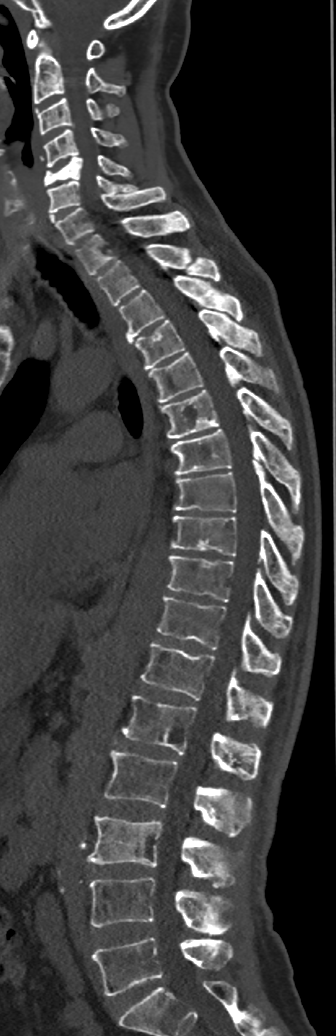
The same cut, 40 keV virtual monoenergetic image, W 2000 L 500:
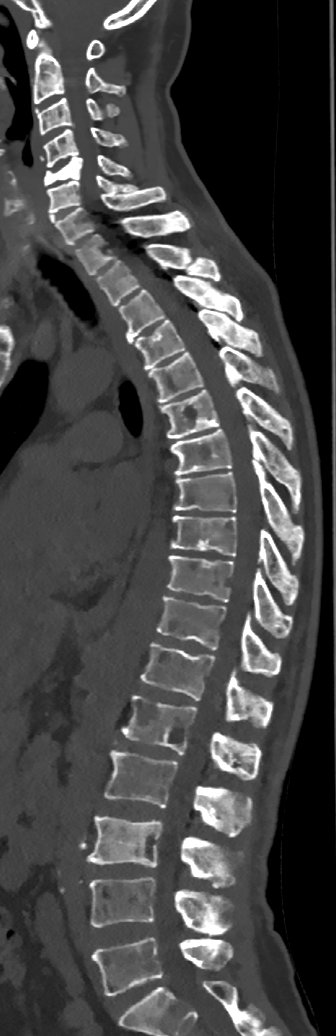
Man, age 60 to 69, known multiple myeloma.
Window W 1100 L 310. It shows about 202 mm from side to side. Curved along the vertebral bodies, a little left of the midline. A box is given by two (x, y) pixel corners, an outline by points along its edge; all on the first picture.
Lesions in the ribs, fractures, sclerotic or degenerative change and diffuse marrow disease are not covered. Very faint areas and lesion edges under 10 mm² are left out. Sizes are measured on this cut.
First image: spine CT, sagittal reformat, conventional image; low-dose technique without contrast.
Vertebrae in view: C1 to L5.
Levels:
C1: (26, 30)-(104, 58); C2: (33, 53)-(125, 103); C3: (35, 98)-(118, 134); C4: (43, 127)-(125, 166); C5: (44, 155)-(130, 184); C6: (48, 176)-(136, 214); C7: (50, 187)-(165, 244); T1: (76, 211)-(190, 274); T2: (97, 245)-(219, 305); T3: (119, 275)-(242, 340); T4: (135, 310)-(260, 368); T5: (149, 347)-(274, 402); T6: (160, 387)-(292, 447); T7: (171, 429)-(299, 508); T8: (175, 461)-(302, 558); T9: (171, 517)-(297, 603); T10: (168, 557)-(292, 635); T11: (157, 597)-(281, 675); T12: (141, 644)-(272, 726); L1: (122, 696)-(260, 779); L2: (105, 751)-(251, 836); L3: (88, 816)-(233, 886); L4: (90, 878)-(228, 934); L5: (92, 938)-(232, 995)
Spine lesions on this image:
| Finding | Size | Location |
|---|---|---|
| osteolytic lesion | 6 x 5 mm | (50, 146)-(58, 156) |
| osteolytic lesion | 5 x 3 mm | (59, 138)-(64, 143) |
| osteolytic lesion | 9 x 4 mm | (167, 377)-(175, 389) |
| osteolytic lesion | 11 x 8 mm, about 10 HU inside | (183, 405)-(196, 421) |
| osteolytic lesion | 9 x 6 mm, about 30 HU inside | (200, 445)-(210, 459) |
| osteolytic lesion | 5 x 4 mm | (186, 497)-(193, 503) |
| osteolytic lesion | 6 x 3 mm | (228, 495)-(232, 503) |
| osteolytic lesion | 6 x 5 mm | (225, 521)-(232, 529) |
| osteolytic lesion | 7 x 4 mm | (158, 653)-(168, 661) |
| osteolytic lesion | 6 x 3 mm | (139, 720)-(147, 725) |
| osteolytic lesion | 12 x 9 mm, about -30 HU inside | (168, 727)-(183, 743) |
| osteolytic lesion | 15 x 6 mm, about 0 HU inside | (145, 835)-(155, 860) |
| osteolytic lesion | 7 x 3 mm | (103, 886)-(108, 897) |
| osteolytic lesion | 5 x 4 mm | (129, 897)-(136, 903) |